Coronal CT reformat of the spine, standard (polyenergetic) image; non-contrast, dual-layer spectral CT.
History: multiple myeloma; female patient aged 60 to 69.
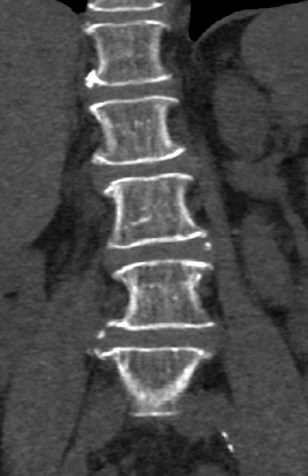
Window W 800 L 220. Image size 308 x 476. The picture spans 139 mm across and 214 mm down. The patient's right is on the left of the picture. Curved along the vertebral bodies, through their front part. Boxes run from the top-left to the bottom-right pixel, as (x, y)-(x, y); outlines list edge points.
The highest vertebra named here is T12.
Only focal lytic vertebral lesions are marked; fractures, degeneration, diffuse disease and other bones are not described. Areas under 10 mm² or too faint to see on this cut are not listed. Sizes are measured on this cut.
Vertebrae in view: T12 to L5.
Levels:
T12: (88, 0)-(160, 10); L1: (86, 20)-(168, 86); L2: (89, 96)-(182, 164); L3: (105, 172)-(205, 248); L4: (100, 260)-(213, 334); L5: (96, 347)-(209, 414)
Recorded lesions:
[{"label": "osteolytic lesion", "size": "8 by 6 mm", "location": "(100, 33)-(114, 46)"},
{"label": "osteolytic lesion", "size": "12 by 7 mm", "location": "(181, 300)-(200, 322)", "density": "mean about 80 HU"}]